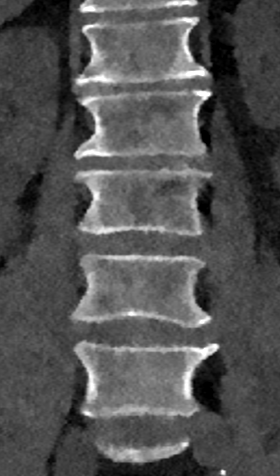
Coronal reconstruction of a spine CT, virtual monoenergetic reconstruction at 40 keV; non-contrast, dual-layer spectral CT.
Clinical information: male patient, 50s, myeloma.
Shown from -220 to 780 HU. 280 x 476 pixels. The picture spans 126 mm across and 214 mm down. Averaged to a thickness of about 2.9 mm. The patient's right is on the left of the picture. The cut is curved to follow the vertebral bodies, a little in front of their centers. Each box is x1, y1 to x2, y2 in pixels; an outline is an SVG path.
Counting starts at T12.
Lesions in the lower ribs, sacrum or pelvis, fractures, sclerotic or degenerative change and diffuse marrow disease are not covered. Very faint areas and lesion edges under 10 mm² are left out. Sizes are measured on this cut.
Vertebrae in view: T12 to L5.
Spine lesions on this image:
No lytic lesion was outlined on this cut.